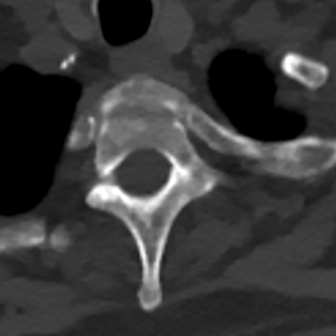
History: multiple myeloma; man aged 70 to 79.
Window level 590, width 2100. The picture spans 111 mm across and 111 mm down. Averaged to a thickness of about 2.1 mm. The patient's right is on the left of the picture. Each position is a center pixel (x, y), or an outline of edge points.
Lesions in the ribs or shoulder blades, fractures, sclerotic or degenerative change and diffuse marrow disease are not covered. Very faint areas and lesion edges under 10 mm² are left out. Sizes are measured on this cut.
Axial CT slice, enlarged on the vertebra, virtual monoenergetic reconstruction at 40 keV; low-dose technique without contrast.
Thoracic spine.
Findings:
No lytic lesion was outlined on this cut.